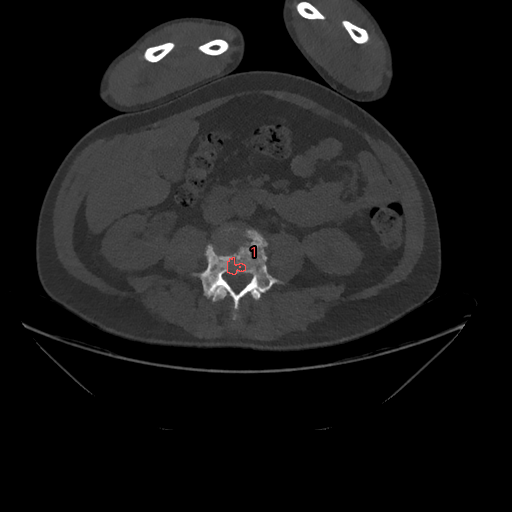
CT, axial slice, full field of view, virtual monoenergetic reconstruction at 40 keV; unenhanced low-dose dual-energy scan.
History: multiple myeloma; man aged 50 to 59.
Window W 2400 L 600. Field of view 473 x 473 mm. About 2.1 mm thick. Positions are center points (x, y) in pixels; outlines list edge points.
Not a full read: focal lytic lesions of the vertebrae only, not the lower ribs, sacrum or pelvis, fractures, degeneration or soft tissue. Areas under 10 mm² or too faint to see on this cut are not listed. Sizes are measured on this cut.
Lumbar spine.
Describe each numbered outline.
1. 17 x 13 mm focal lytic lesion, at center (236, 265).